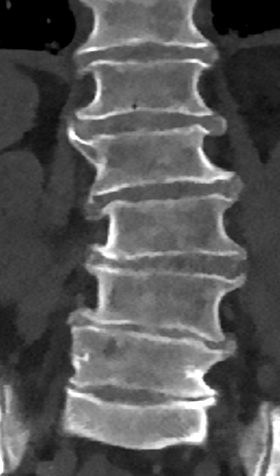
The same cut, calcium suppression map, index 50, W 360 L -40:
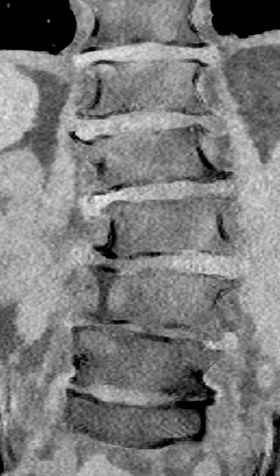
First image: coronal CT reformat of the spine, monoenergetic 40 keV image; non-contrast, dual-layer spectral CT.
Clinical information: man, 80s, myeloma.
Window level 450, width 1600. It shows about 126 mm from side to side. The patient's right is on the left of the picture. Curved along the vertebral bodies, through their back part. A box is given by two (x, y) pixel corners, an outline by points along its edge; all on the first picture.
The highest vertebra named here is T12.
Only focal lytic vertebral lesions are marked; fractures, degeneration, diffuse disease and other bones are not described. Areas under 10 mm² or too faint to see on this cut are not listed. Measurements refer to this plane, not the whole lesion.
Vertebrae in view: T12 to L5.
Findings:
| Finding | Size | Location |
|---|---|---|
| focal osteolytic lesion | 9 by 6 mm | (101, 339)-(115, 357) |